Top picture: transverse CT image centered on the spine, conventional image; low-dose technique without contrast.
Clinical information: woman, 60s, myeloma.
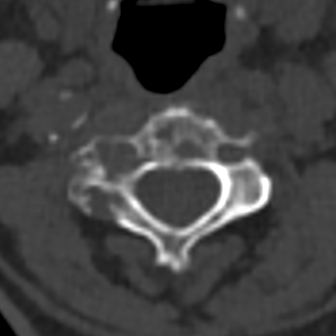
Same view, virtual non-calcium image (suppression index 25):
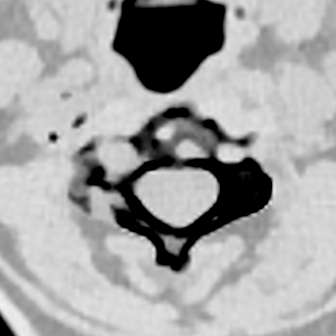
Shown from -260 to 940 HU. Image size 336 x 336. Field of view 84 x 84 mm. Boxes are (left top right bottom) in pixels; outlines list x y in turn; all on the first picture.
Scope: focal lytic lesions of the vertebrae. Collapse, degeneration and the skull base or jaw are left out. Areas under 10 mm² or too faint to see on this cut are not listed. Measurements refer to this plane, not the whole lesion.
Region: cervical spine.
This is C3.
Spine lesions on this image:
6 x 3 mm focal lytic lesion, at (157 120 178 138).
6 x 4 mm focal lytic lesion, at (176 140 201 157).